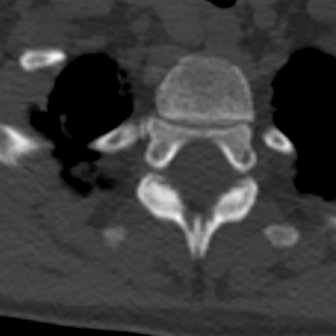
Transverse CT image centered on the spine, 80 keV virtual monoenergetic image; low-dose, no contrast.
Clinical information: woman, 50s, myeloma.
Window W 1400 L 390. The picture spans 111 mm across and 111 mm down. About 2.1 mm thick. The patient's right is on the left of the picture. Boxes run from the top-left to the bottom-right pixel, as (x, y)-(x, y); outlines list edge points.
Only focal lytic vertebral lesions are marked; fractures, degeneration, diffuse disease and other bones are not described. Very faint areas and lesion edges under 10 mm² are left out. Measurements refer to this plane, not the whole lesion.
Thoracic spine.
The slice cuts parts of T1, T2 and T3.
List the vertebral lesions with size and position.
No lytic lesion is recorded on this cut.